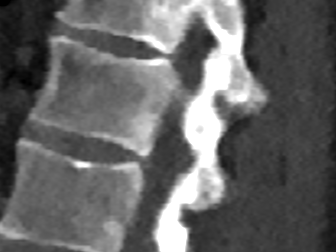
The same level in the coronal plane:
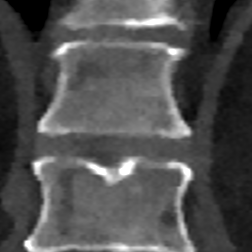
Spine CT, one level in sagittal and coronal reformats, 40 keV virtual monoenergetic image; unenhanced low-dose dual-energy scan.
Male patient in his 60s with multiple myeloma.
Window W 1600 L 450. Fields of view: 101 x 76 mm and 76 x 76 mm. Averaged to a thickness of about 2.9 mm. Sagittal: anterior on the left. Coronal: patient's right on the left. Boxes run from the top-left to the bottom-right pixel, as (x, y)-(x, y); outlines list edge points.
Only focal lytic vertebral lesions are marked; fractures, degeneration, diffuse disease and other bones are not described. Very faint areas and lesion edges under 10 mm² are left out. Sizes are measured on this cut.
Thoracic and lumbar spine.
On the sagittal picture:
| Label | Size on this cut | Position |
|---|---|---|
| focal osteolytic lesion | 1.1 x 0.7 cm | (58, 54)-(83, 86) |
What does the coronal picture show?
| Finding | Size | Location |
|---|---|---|
| focal osteolytic lesion | 1.2 x 0.8 cm | outline (83, 57) (91, 57) (95, 64) (101, 67) (105, 76) (87, 78) (84, 85) (78, 89) (68, 89) (69, 83) (79, 71) (77, 66) |
| focal osteolytic lesion | 0.7 x 0.5 cm | (160, 204)-(177, 227) |
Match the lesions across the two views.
Sagittal (58, 54)-(83, 86) matches coronal (68, 57)-(105, 89); AP 8 mm, transverse 11 mm, craniocaudal 10 mm.